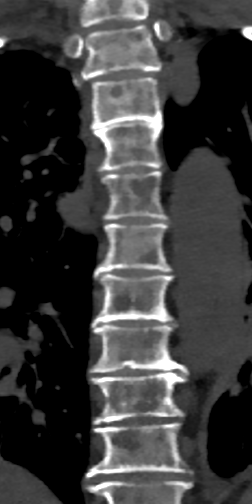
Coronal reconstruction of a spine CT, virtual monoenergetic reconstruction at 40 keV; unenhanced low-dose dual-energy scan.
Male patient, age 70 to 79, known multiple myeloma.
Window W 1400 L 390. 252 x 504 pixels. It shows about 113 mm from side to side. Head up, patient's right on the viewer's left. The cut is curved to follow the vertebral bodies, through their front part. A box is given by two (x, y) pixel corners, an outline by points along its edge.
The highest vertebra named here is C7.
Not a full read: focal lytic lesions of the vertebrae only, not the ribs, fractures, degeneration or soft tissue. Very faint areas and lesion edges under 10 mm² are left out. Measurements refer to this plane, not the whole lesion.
The image shows C7 to T10.
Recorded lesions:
| Label | Size on this cut | Position |
|---|---|---|
| osteolytic lesion | partly visible | (109, 0)-(121, 13) |
| osteolytic lesion | 0.6 x 0.5 cm | (110, 86)-(121, 96) |
| osteolytic lesion | 0.8 x 0.3 cm | (133, 96)-(140, 112) |
| osteolytic lesion | 1.3 x 1.1 cm | (129, 177)-(154, 201) |
| osteolytic lesion | 1.0 x 0.6 cm | (140, 247)-(157, 262) |
| osteolytic lesion | 1.6 x 0.8 cm | (112, 292)-(147, 311) |
| osteolytic lesion | 1.7 x 1.1 cm | seen as 2 separate areas, of which the first was measured, (133, 380)-(165, 412) and outline (115, 384) (130, 385) (132, 387) (128, 397) (122, 396) (127, 391) (125, 389) (120, 393) (116, 409) (112, 408) (107, 400) |
| osteolytic lesion | 1.3 x 0.9 cm | (112, 430)-(139, 451) |